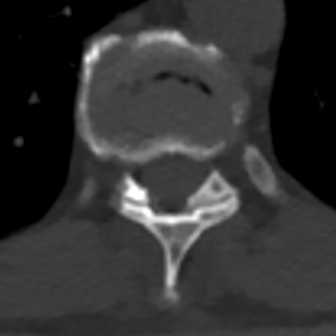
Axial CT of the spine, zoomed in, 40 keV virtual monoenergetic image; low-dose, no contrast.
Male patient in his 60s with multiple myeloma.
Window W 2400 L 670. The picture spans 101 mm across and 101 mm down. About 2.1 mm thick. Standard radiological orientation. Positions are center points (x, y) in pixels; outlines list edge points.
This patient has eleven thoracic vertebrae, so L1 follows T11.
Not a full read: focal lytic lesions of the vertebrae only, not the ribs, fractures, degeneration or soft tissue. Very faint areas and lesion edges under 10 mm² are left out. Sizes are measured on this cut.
Region: thoracic spine.
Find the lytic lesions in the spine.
No lytic lesion is recorded on this cut.